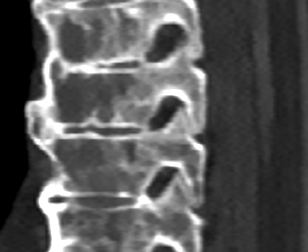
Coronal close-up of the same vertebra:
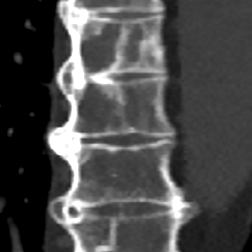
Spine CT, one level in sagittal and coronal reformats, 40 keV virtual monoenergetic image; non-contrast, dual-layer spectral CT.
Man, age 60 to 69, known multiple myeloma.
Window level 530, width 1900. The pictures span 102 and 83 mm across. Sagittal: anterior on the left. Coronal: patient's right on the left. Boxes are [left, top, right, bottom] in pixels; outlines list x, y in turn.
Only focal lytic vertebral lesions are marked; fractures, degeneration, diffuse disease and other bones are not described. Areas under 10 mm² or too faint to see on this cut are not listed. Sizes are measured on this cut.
Thoracic spine.
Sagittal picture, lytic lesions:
17 x 14 mm focal lytic lesion, at [60, 19, 101, 60]. Focal lytic lesion, 27 x 16 mm, outline [72, 75, 85, 79, 129, 77, 133, 83, 128, 85, 124, 94, 110, 98, 109, 118, 99, 119, 99, 110, 92, 107, 82, 120, 72, 122, 61, 119, 60, 107, 54, 97, 54, 87, 58, 80, 64, 81]. 16 x 12 mm focal lytic lesion, at [54, 140, 101, 176].
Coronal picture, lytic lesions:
Focal lytic lesion, partly shown, at [78, 0, 117, 6]. 18 x 11 mm focal lytic lesion, at [81, 24, 120, 70]. Focal lytic lesion, 12 x 5 mm, at [128, 25, 142, 61]. Focal lytic lesion, 16 x 12 mm, in 2 parts (size of the first), [78, 86, 114, 132] and [124, 87, 156, 127]. 29 x 16 mm focal lytic lesion, outline [149, 148, 156, 150, 156, 167, 165, 188, 162, 195, 154, 195, 149, 190, 146, 196, 141, 187, 128, 194, 111, 185, 105, 186, 99, 176, 85, 178, 81, 175, 84, 164, 96, 155, 105, 152, 111, 158, 118, 151, 141, 151, 142, 157, 147, 160, 146, 150]. Focal lytic lesion, partly shown, at [116, 219, 168, 251].
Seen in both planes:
The lesion at [60, 19, 101, 60] (sagittal) is the one at [81, 24, 120, 70] (coronal): 14 mm front to back, 13 mm side to side, 15 mm tall.
Sagittal [54, 140, 101, 176] matches coronal [81, 148, 165, 196]; AP 16 mm, transverse 28 mm, craniocaudal 16 mm.